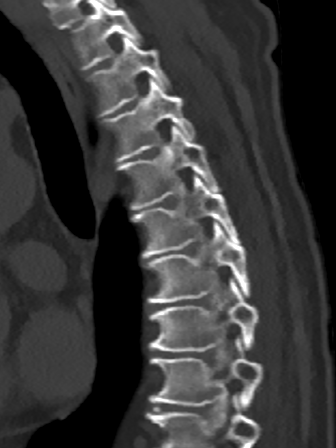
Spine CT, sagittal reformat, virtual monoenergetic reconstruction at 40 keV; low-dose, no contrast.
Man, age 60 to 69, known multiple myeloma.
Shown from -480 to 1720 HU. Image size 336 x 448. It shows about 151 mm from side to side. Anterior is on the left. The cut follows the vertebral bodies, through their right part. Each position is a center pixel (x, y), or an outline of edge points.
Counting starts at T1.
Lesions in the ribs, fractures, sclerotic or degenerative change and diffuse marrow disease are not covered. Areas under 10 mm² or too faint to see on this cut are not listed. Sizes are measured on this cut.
Vertebrae in view: T1 to T10.
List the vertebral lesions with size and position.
No lytic lesion is recorded on this cut.